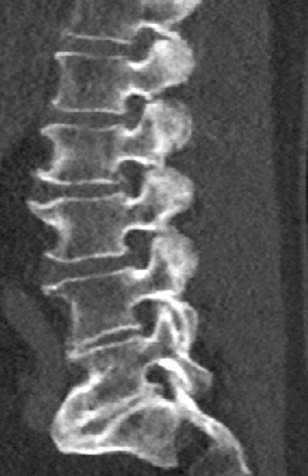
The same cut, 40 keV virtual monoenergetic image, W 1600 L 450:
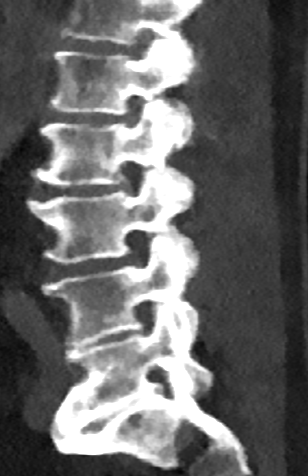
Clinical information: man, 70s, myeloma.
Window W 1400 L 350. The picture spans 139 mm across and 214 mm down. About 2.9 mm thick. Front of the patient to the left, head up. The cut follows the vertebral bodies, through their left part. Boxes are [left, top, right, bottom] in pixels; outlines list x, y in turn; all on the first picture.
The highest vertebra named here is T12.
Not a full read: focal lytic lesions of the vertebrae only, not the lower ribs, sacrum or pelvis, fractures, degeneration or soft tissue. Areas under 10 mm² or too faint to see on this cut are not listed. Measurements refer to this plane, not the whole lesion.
Top picture: sagittal CT reformat of the spine, standard (polyenergetic) image; non-contrast, dual-layer spectral CT.
The image shows T12 to L5.
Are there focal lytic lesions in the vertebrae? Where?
11 by 5 mm lytic lesion, at [81, 59, 105, 69]. Lytic lesion, 5 by 3 mm, at [100, 388, 110, 394].
In all, two lytic lesions on this image. The largest measures 11 by 5 mm.